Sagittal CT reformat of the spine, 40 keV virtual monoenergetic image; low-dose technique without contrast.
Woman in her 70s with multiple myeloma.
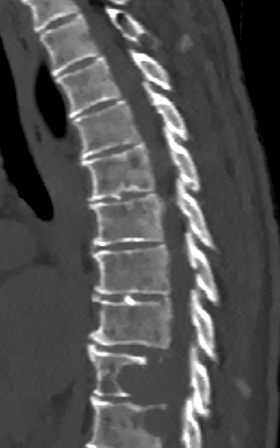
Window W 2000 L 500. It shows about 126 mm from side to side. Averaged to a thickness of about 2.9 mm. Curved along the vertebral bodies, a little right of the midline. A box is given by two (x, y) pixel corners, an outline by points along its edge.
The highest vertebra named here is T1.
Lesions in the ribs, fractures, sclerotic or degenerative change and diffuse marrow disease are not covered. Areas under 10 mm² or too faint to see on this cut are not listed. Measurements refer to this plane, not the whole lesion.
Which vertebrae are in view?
Vertebrae in view: T1 to T10.
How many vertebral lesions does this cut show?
Eight focal osteolytic lesions.
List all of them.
- 9 x 4 mm focal osteolytic lesion, at (118, 13)-(128, 30).
- 6 x 3 mm focal osteolytic lesion, at (88, 142)-(100, 148).
- 5 x 3 mm focal osteolytic lesion, at (101, 175)-(108, 185).
- 5 x 4 mm focal osteolytic lesion, at (129, 158)-(139, 166).
- 4 x 3 mm focal osteolytic lesion, at (153, 331)-(160, 340).
- 33 x 14 mm focal osteolytic lesion, in 2 parts (size of the first), outline (150, 356) (158, 356) (159, 361) (162, 361) (164, 357) (184, 357) (186, 372) (182, 376) (169, 380) (149, 381) (139, 393) (124, 390) (117, 381) (122, 367) (137, 364) (143, 369) (148, 364) and (101, 376)-(113, 395).
- 8 x 3 mm focal osteolytic lesion, at (103, 415)-(110, 431).
- 15 x 12 mm focal osteolytic lesion, outline (151, 409) (160, 409) (163, 412) (163, 418) (158, 428) (157, 435) (147, 431) (142, 426) (144, 423) (141, 419) (136, 426) (133, 425) (131, 419) (131, 417) (141, 417) (147, 410).